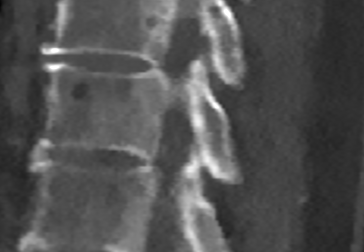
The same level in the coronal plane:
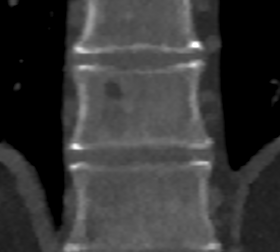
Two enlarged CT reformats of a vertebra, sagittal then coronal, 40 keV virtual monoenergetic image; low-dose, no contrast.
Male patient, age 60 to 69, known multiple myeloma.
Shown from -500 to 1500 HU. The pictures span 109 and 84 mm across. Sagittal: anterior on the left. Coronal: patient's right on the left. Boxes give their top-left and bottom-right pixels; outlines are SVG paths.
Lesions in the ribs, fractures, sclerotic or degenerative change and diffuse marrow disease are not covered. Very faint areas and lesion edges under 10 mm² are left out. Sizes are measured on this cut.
Thoracic spine.
Centered on T10. Also in view: T9 and T11.
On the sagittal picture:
- 6 x 5 mm focal osteolytic lesion, at x1=71 y1=82 x2=89 y2=99.
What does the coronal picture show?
6 x 5 mm focal osteolytic lesion, at x1=105 y1=80 x2=122 y2=99.
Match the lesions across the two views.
Sagittal x1=71 y1=82 x2=89 y2=99 matches coronal x1=105 y1=80 x2=122 y2=99; AP 6 mm, transverse 5 mm, craniocaudal 6 mm.